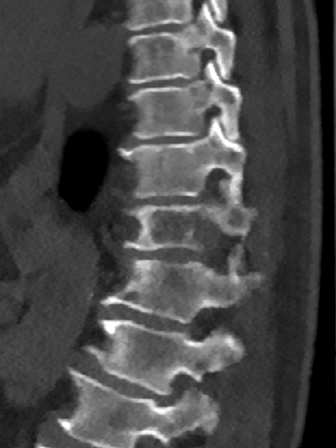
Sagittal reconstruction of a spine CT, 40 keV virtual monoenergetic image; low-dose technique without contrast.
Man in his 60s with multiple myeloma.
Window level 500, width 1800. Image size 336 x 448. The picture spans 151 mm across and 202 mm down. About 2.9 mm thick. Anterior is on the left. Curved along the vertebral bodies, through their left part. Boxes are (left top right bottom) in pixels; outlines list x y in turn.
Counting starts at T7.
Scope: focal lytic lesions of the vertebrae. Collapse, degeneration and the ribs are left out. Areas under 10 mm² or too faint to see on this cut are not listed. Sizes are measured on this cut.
Levels shown: T7 to L2.
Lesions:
6 x 4 mm osteolytic lesion, at (148 44 157 55). 26 x 14 mm osteolytic lesion, at (152 211 205 241). 6 x 3 mm osteolytic lesion, at (124 292 135 299). Osteolytic lesion, 10 x 8 mm, at (163 269 185 287). 16 x 10 mm osteolytic lesion, at (108 403 129 434).
In all, five osteolytic lesions on this image. The largest measures 26 x 14 mm.